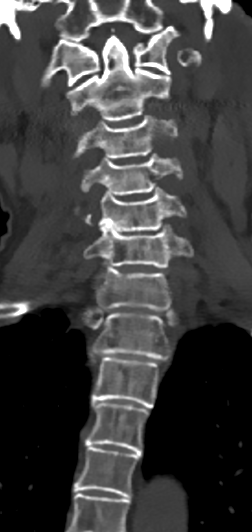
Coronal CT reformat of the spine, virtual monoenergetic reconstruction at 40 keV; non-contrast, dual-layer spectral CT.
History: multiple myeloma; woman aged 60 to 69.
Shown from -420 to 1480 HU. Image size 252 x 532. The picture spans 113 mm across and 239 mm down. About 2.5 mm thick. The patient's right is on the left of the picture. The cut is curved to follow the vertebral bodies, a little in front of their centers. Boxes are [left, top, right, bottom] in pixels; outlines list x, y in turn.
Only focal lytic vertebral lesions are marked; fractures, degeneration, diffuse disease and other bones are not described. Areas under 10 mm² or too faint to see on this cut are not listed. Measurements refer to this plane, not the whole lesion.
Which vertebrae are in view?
Levels shown: C1 to T5.
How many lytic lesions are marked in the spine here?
Six focal lytic lesions.
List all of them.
Focal lytic lesion, 12 by 7 mm, at [102, 83, 128, 99].
Focal lytic lesion, 5 by 3 mm, at [137, 128, 147, 135].
Focal lytic lesion, 9 by 6 mm, at [113, 243, 127, 261].
Focal lytic lesion, 8 by 4 mm, at [101, 336, 117, 346].
Focal lytic lesion, 8 by 6 mm, at [153, 335, 165, 349].
Focal lytic lesion, 8 by 5 mm, at [78, 518, 93, 529].